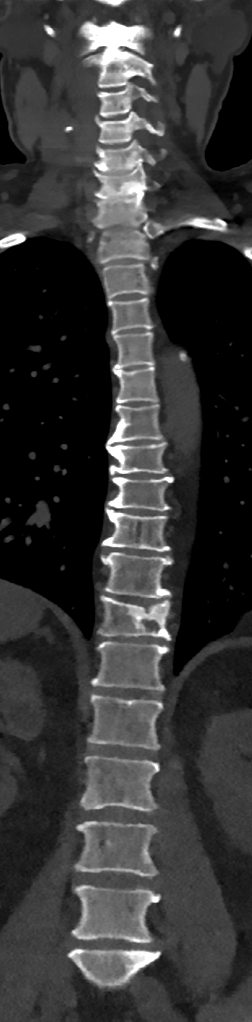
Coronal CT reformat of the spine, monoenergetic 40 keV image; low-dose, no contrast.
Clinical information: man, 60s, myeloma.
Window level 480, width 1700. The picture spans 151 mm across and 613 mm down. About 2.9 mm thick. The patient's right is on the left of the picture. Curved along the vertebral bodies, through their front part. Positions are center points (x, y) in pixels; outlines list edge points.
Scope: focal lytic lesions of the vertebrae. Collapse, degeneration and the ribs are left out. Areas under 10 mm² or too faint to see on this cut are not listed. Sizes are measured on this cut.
The image shows C1 to L5.
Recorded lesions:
| Finding | Size | Location |
|---|---|---|
| lytic lesion | 5 mm | center (126, 351) |
| lytic lesion | 13 mm | center (138, 531) |
| lytic lesion | 11 mm | center (150, 625) |